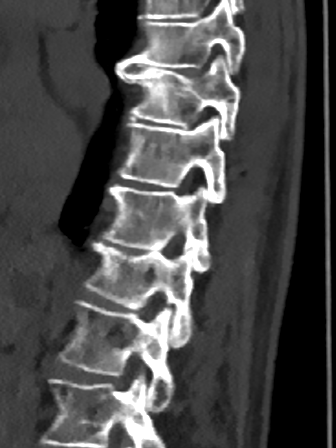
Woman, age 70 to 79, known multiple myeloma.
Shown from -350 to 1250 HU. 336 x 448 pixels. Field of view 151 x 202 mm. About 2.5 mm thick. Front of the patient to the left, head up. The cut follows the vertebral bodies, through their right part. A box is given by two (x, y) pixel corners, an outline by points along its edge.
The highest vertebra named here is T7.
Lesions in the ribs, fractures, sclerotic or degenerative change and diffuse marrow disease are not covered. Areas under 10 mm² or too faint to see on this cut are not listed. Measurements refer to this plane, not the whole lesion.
Spine CT, sagittal reformat, 40 keV virtual monoenergetic image; low-dose, no contrast.
Vertebrae in view: T7 to L2.
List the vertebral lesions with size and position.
- 10 by 4 mm osteolytic lesion, at (180, 54)-(200, 62).
- 7 by 5 mm osteolytic lesion, at (181, 103)-(194, 115).
- 7 by 4 mm osteolytic lesion, at (193, 146)-(206, 154).
- 7 by 4 mm osteolytic lesion, at (145, 268)-(154, 282).
- 12 by 9 mm osteolytic lesion, at (106, 323)-(129, 348).
- 6 by 3 mm osteolytic lesion, at (60, 386)-(67, 398).
- 10 by 7 mm osteolytic lesion, at (86, 404)-(103, 421).